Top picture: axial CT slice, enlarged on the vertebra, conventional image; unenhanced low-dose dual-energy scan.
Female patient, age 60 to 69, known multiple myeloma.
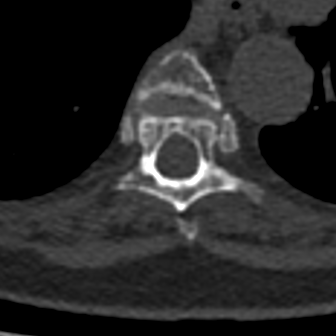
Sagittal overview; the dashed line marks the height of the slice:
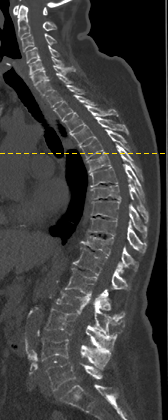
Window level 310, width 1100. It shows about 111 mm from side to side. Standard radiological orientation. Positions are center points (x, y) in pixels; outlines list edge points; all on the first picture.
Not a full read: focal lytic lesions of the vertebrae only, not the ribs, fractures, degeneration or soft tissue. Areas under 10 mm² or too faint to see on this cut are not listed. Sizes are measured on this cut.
The slice cuts parts of T5 and T6.
Lesions:
- 8 mm focal osteolytic lesion, at center (176, 68).